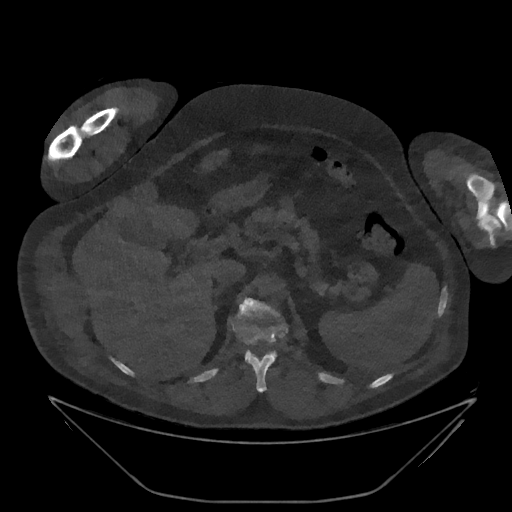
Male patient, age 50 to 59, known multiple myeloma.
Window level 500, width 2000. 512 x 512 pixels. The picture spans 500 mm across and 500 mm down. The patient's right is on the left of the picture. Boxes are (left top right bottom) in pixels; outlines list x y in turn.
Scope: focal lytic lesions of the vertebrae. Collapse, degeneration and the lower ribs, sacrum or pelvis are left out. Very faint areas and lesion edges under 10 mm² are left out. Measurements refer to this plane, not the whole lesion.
Axial CT slice of the trunk, 40 keV virtual monoenergetic image; non-contrast, dual-layer spectral CT.
The slice lies in the thoracic and lumbar spine.
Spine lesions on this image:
No lytic lesion was outlined on this cut.